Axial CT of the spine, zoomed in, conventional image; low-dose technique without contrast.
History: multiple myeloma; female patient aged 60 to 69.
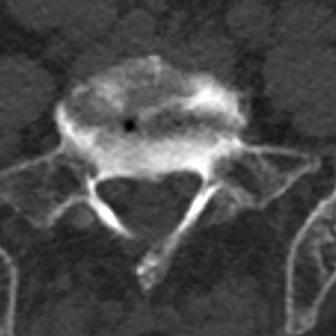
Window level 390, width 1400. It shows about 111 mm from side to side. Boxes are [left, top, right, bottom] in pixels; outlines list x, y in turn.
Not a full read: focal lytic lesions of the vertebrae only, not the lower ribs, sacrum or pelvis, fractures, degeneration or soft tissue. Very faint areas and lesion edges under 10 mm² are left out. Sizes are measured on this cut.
Region: lumbar spine.
Findings:
No focal lytic lesion is marked on this image.